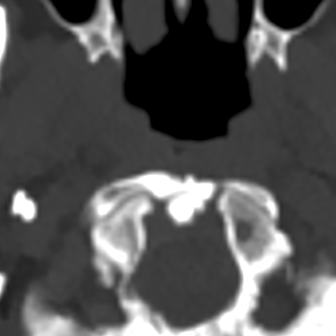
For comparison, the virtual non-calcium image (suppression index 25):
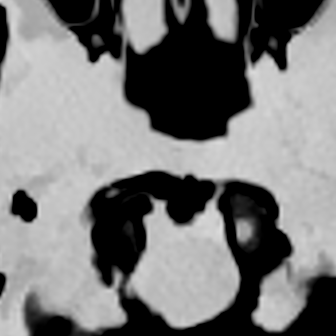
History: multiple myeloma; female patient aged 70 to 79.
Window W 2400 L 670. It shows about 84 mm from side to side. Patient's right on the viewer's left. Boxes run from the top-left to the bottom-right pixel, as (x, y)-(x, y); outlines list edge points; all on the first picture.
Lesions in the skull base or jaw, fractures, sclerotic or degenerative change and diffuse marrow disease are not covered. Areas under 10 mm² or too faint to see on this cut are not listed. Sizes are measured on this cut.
First image: transverse CT image centered on the spine, monoenergetic 40 keV image; non-contrast, dual-layer spectral CT.
Levels in the slice: C1 and C2.
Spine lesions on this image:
No focal lytic lesion is marked on this image.